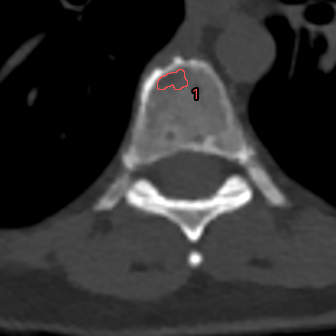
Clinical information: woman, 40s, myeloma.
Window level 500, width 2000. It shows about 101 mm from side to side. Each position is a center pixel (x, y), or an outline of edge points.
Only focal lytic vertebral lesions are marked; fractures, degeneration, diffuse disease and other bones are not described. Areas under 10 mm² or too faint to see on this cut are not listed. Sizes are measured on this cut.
Spine CT, axial close-up, monoenergetic 40 keV image; low-dose, no contrast.
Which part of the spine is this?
Region: thoracic spine.
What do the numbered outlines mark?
1. Osteolytic lesion, 9 mm, at center (172, 79).